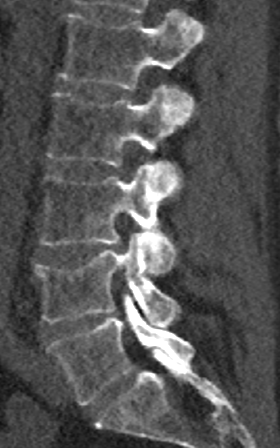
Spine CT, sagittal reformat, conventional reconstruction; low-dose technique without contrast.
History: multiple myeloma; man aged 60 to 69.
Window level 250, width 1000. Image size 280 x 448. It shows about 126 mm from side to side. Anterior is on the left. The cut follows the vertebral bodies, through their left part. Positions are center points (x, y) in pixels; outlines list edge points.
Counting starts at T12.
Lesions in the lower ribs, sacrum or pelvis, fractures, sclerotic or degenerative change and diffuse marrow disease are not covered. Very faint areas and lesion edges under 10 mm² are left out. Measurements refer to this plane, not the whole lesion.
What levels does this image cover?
Vertebrae in view: T12 to L5.
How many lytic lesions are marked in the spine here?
Two osteolytic lesions.
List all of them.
6 mm osteolytic lesion, at center (82, 36).
11 mm osteolytic lesion, in 4 parts (size of the first), center (81, 122), center (70, 109), center (82, 138) and center (97, 148).